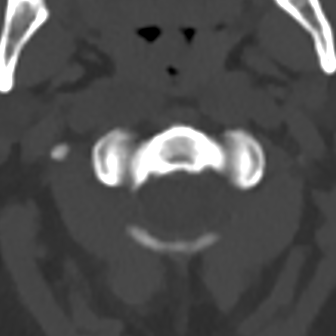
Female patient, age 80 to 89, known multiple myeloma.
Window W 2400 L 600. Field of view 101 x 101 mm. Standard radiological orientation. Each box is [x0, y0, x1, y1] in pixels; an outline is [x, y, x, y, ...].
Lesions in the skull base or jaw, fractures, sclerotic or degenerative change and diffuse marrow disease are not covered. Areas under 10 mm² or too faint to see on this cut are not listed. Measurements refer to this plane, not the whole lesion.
Spine CT, axial close-up, 40 keV virtual monoenergetic image; low-dose, no contrast.
Levels in the slice: C1 and C2.
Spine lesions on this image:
No focal lytic lesion is marked on this image.